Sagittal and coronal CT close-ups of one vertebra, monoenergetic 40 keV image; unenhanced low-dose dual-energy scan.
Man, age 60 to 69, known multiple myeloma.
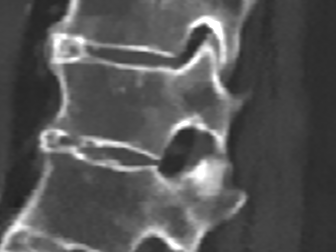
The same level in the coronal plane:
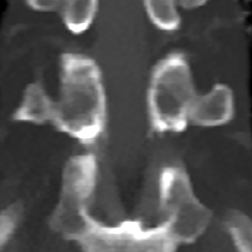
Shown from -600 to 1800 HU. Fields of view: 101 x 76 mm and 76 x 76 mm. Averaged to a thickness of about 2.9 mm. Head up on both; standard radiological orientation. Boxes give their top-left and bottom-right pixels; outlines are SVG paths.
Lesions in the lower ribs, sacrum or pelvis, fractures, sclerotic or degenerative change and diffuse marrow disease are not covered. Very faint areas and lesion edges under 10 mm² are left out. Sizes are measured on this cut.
Region: thoracic spine.
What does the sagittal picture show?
Osteolytic lesion, partly shown, at x1=80 y1=0 x2=136 y2=18. 28 x 21 mm osteolytic lesion, outline M84 66L110 70L108 85L116 94L125 91L116 86L122 77H133L138 87L146 82H159L163 103L143 108L144 122L131 138L118 140L86 134L77 128L80 120L76 116L84 93L80 89Z. Osteolytic lesion, 7 x 5 mm, at x1=184 y1=92 x2=206 y2=107. Partly shown osteolytic lesion, outline M51 154L68 156L78 172L76 182L89 191L98 189L100 169L124 173V206L102 210L115 227L127 233V242L117 243L109 251L54 232L50 217L44 213L47 179L57 167Z.
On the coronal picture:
6 x 5 mm osteolytic lesion, at x1=157 y1=94 x2=175 y2=109.
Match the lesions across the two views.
Sagittal x1=184 y1=92 x2=206 y2=107 matches coronal x1=157 y1=94 x2=175 y2=109; AP 7 mm, transverse 6 mm, craniocaudal 5 mm.